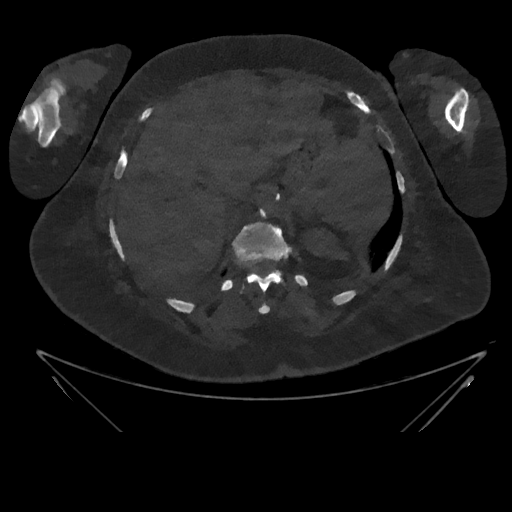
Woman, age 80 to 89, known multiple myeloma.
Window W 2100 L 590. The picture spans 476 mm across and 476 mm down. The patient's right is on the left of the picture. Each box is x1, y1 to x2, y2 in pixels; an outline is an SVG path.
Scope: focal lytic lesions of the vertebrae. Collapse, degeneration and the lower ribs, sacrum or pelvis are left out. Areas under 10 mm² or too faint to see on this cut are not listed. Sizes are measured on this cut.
CT, axial slice, full field of view, monoenergetic 40 keV image; unenhanced low-dose dual-energy scan.
Region: thoracic and lumbar spine.
Recorded lesions:
No focal lytic lesion is marked on this image.